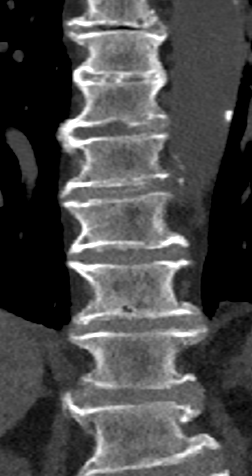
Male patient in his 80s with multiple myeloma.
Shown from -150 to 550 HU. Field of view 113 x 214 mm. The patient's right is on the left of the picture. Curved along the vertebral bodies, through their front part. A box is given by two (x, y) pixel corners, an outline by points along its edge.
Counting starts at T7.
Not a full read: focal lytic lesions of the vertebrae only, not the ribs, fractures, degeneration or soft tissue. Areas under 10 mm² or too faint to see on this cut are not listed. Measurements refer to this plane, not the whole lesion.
Coronal CT reformat of the spine, virtual monoenergetic reconstruction at 80 keV; low-dose technique without contrast.
The image shows T7 to L2.
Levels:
T7: (68, 0)-(157, 26); T8: (69, 30)-(165, 77); T9: (62, 77)-(165, 132); T10: (62, 134)-(167, 193); T11: (64, 192)-(187, 253); T12: (69, 260)-(198, 322); L1: (71, 329)-(204, 388); L2: (67, 398)-(218, 475)
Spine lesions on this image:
6 x 4 mm lytic lesion, at (124, 155)-(133, 167). 8 x 6 mm lytic lesion, at (125, 205)-(139, 221).
Summary: two lytic lesions. Largest: 8 x 6 mm.